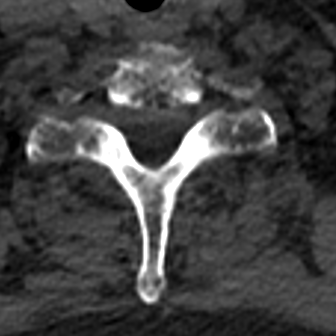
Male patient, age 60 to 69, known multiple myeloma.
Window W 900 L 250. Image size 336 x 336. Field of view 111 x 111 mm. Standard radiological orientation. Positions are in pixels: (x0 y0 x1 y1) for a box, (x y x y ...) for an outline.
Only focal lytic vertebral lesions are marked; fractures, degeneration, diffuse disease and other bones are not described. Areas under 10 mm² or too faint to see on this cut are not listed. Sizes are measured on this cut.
Axial CT slice, enlarged on the vertebra, standard (polyenergetic) image; low-dose, no contrast.
The slice lies in the cervical and thoracic spine.
Levels in the slice: C7 and T1.
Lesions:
No lytic lesion is recorded on this cut.